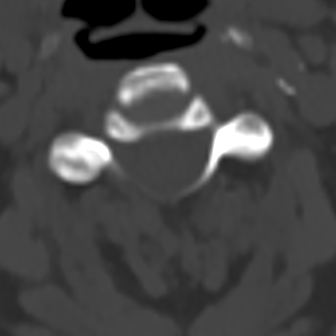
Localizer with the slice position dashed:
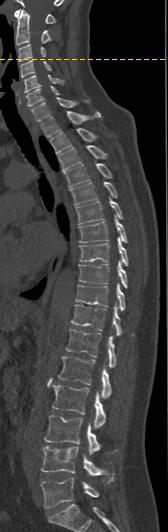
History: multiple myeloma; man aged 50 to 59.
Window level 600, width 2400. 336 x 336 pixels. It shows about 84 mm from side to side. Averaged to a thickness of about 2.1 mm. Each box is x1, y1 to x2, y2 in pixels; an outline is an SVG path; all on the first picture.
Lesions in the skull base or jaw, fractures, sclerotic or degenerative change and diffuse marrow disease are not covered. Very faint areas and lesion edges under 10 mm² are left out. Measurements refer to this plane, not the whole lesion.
Top picture: axial CT of the spine, zoomed in, 40 keV virtual monoenergetic image; low-dose technique without contrast.
The slice cuts parts of C3 and C4.
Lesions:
No lytic lesion is recorded on this cut.